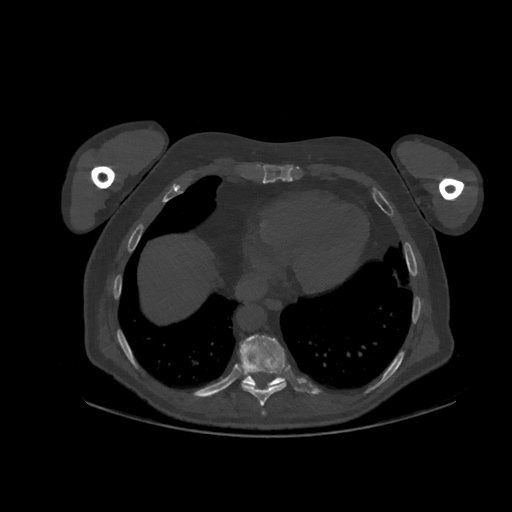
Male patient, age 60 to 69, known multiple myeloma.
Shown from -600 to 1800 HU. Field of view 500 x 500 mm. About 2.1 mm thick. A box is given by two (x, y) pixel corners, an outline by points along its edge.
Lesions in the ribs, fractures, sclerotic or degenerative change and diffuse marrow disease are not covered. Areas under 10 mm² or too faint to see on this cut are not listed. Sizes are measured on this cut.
Axial CT slice of the trunk, monoenergetic 40 keV image; non-contrast, dual-layer spectral CT.
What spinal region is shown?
Region: thoracic spine.
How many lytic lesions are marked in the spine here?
No focal lytic lesion is marked on this image.